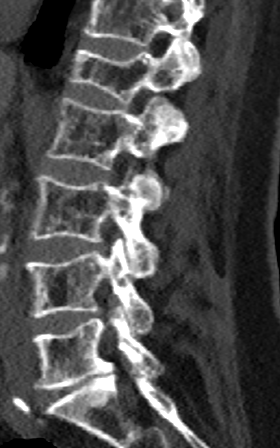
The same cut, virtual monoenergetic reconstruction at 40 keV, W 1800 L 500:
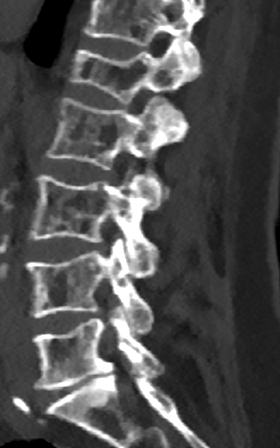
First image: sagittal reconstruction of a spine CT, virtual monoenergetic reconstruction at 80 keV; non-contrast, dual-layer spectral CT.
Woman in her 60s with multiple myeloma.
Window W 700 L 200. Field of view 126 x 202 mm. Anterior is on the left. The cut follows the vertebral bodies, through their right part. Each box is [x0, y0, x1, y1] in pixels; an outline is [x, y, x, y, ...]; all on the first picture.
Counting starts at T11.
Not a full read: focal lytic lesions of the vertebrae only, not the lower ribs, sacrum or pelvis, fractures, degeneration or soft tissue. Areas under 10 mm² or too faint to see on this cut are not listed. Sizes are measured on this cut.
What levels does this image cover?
Vertebrae in view: T11 to L5.
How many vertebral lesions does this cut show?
Six focal osteolytic lesions.
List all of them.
- Partly shown focal osteolytic lesion, outline [117, 0, 136, 0, 132, 10, 133, 22, 141, 28, 146, 27, 143, 35, 139, 33, 137, 37, 133, 37, 130, 30, 124, 24, 113, 25, 113, 9, 117, 4].
- 21 x 13 mm focal osteolytic lesion, in 2 parts (size of the first), outline [136, 61, 140, 61, 146, 67, 146, 71, 128, 88, 117, 91, 115, 89, 115, 82, 102, 83, 106, 79, 106, 73, 108, 71, 105, 64, 124, 69, 129, 68] and [82, 58, 94, 78].
- 21 x 10 mm focal osteolytic lesion, in 2 parts (size of the first), outline [112, 120, 116, 124, 116, 134, 118, 136, 109, 148, 104, 149, 94, 157, 90, 157, 87, 153, 82, 154, 83, 149, 89, 149, 92, 146, 96, 148, 101, 144, 98, 138, 101, 131, 100, 126, 111, 124] and outline [83, 114, 86, 116, 86, 125, 83, 130, 83, 135, 79, 140, 72, 140, 69, 136, 70, 124, 72, 122, 78, 122].
- 30 x 16 mm focal osteolytic lesion, in 2 parts (size of the first), outline [57, 189, 63, 191, 62, 195, 55, 201, 59, 210, 63, 208, 63, 203, 66, 199, 82, 191, 99, 193, 105, 201, 105, 206, 100, 213, 94, 213, 93, 199, 90, 197, 88, 199, 88, 210, 70, 208, 68, 210, 69, 218, 64, 220, 59, 214, 53, 214, 49, 216, 49, 224, 45, 225, 43, 223, 43, 212, 48, 204, 48, 196] and [80, 220, 90, 233].
- 18 x 11 mm focal osteolytic lesion, outline [49, 268, 53, 268, 53, 274, 58, 274, 65, 269, 68, 270, 66, 275, 66, 294, 73, 298, 64, 305, 54, 305, 50, 301, 50, 294, 46, 286, 46, 283, 50, 279, 48, 273].
- 16 x 10 mm focal osteolytic lesion, outline [72, 338, 75, 338, 76, 343, 68, 350, 68, 357, 65, 358, 64, 361, 55, 360, 53, 364, 51, 364, 50, 350, 48, 347, 52, 343, 52, 340, 62, 340, 62, 343, 65, 345, 69, 339].